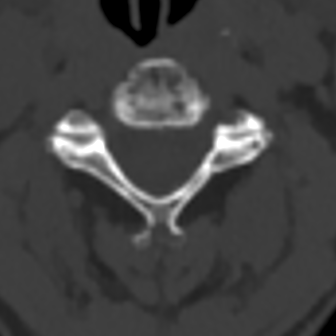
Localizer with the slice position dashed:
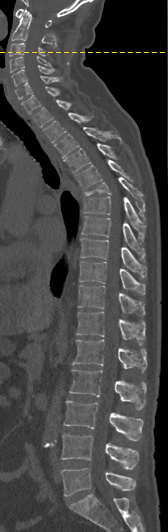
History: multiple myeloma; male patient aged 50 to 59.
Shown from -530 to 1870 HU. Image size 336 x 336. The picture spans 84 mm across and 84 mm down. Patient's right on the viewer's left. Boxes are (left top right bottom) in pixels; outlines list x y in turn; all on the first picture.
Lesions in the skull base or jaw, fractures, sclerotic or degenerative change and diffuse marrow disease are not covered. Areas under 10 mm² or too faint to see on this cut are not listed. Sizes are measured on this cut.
Top picture: axial CT of the spine, zoomed in, virtual monoenergetic reconstruction at 40 keV; low-dose, no contrast.
The slice cuts parts of C3 and C4.
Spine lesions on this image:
1.4 x 0.6 cm lytic lesion, outline (153 67 164 67 172 74 180 75 181 80 169 89 162 79 156 84 147 79 130 93 128 88 139 80 140 72).